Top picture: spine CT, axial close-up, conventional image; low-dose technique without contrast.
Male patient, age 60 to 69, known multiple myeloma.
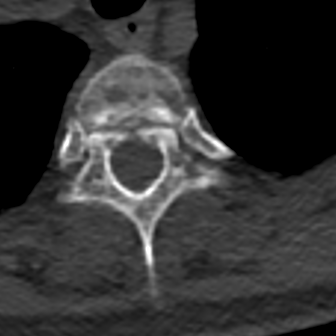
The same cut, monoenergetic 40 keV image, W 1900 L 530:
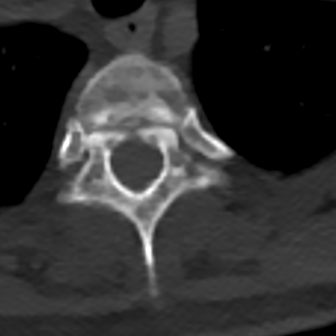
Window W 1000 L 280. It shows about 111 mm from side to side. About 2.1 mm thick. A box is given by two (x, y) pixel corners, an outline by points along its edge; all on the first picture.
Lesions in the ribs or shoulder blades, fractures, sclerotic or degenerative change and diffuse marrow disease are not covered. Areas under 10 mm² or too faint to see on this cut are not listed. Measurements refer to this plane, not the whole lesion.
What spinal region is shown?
Thoracic spine.
Levels in the slice: T2 and T3.
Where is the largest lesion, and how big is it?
Focal lytic lesion, 12 x 6 mm, at (158, 90)-(183, 116); attenuation near 80 HU.
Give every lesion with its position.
- Focal lytic lesion, 10 x 5 mm, at (103, 85)-(130, 101).
- Focal lytic lesion, 5 x 3 mm, at (149, 67)-(161, 77).
- Focal lytic lesion, 12 x 6 mm, at (158, 90)-(183, 116); attenuation near 80 HU.